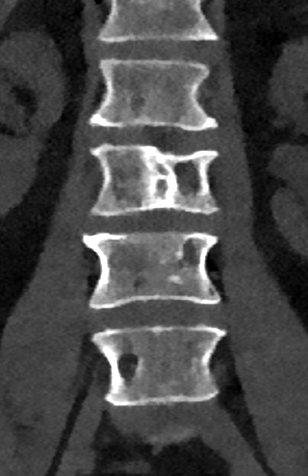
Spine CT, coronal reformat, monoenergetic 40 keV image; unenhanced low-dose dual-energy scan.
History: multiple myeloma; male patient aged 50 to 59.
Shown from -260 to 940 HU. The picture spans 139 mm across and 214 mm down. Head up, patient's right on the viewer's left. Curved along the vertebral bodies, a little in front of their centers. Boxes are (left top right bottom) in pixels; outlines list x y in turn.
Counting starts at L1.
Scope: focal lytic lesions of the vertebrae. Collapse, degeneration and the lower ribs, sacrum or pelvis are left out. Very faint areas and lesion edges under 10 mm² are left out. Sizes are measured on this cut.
The image shows L1 to L5.
Vertebrae:
L1: (99 0 217 41)
L2: (90 60 216 129)
L3: (92 146 217 214)
L4: (83 233 219 307)
L5: (92 327 224 404)
Lesions:
- Focal lytic lesion, 7 mm, at (131 94 143 107).
- Focal lytic lesion, 13 mm, at (113 168 124 196).
- Focal lytic lesion, 17 mm, seen as 2 separate areas, of which the first was measured, outline (187 161 194 164 197 169 200 188 195 195 190 193 183 194 179 189 179 184 177 182 175 165) and (156 181 165 196).
- Focal lytic lesion, 12 mm, outline (187 240 190 240 197 248 197 262 195 265 192 265 183 259 183 245).
- Focal lytic lesion, 17 mm, outline (129 346 130 350 137 356 137 363 134 367 134 376 127 384 118 369 118 360 123 353 129 350).